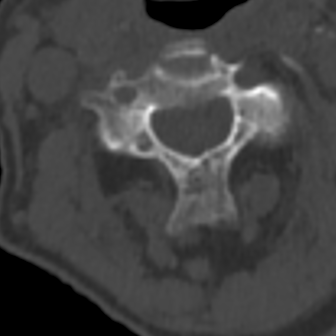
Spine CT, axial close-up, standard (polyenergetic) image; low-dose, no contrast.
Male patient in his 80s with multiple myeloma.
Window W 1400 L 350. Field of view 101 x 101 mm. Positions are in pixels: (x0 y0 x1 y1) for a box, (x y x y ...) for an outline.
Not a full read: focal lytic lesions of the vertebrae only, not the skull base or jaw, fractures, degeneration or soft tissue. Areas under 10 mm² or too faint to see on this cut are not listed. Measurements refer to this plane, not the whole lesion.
The slice lies in the cervical spine.
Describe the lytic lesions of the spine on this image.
No focal lytic lesion is marked on this image.